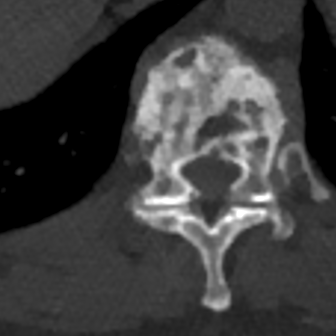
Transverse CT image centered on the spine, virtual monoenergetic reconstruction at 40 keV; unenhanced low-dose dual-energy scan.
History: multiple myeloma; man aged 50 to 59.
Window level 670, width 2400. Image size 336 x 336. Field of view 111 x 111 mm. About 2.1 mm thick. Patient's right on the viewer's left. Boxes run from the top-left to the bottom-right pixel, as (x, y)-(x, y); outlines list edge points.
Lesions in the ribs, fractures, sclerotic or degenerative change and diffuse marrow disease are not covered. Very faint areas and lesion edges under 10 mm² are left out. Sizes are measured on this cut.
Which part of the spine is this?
Region: thoracic spine.
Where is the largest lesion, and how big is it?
Osteolytic lesion, 12 by 7 mm, seen as 2 separate areas, of which the first was measured, (213, 102)-(238, 133) and (255, 137)-(265, 147).
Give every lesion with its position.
- Osteolytic lesion, 8 by 4 mm, at (145, 134)-(162, 153).
- Osteolytic lesion, 8 by 4 mm, at (175, 49)-(194, 66).
- Osteolytic lesion, 12 by 7 mm, seen as 2 separate areas, of which the first was measured, (213, 102)-(238, 133) and (255, 137)-(265, 147).